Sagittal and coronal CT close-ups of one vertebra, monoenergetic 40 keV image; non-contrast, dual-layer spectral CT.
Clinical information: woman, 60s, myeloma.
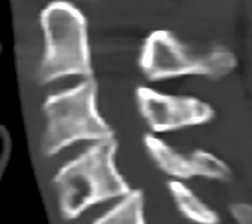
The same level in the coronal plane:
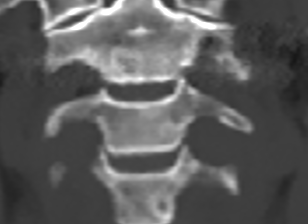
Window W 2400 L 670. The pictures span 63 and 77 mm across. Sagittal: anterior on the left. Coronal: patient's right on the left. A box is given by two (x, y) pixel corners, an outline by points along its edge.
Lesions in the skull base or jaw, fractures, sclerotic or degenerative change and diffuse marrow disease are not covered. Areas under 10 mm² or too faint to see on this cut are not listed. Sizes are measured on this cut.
Cervical spine.
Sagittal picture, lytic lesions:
Osteolytic lesion, 0.6 x 0.4 cm, at (73, 177)-(89, 201).
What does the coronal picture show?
No lytic lesion is recorded on this cut.